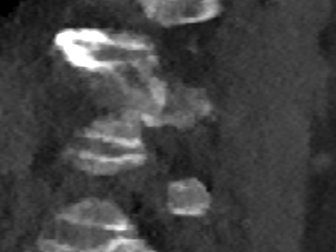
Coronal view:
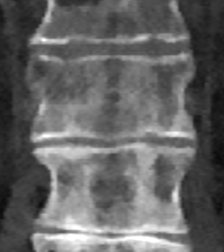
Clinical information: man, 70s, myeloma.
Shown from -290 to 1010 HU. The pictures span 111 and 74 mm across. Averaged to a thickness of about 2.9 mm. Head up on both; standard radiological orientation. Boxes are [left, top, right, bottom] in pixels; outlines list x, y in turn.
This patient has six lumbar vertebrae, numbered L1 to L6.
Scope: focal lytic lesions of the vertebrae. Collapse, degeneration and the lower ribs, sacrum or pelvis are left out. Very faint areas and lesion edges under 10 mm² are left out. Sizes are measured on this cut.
Sagittal and coronal CT close-ups of one vertebra, 40 keV virtual monoenergetic image; low-dose technique without contrast.
Thoracic and lumbar spine.
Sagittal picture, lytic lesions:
9 x 4 mm focal osteolytic lesion, at [124, 67, 145, 87].
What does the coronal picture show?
- Partly shown focal osteolytic lesion, at [57, 0, 86, 5].
- 9 x 5 mm focal osteolytic lesion, at [98, 16, 119, 38].
- 6 x 4 mm focal osteolytic lesion, at [33, 61, 48, 76].
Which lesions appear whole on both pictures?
The lesion at [124, 67, 145, 87] (sagittal) is the one at [33, 61, 48, 76] (coronal): 7 mm front to back, 5 mm side to side, 7 mm tall.